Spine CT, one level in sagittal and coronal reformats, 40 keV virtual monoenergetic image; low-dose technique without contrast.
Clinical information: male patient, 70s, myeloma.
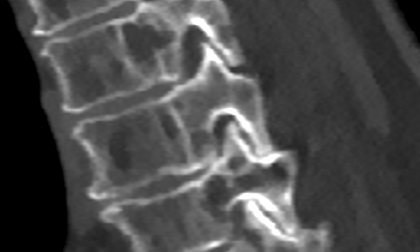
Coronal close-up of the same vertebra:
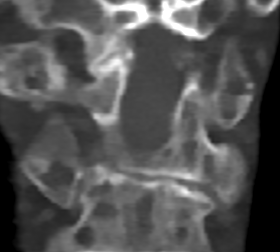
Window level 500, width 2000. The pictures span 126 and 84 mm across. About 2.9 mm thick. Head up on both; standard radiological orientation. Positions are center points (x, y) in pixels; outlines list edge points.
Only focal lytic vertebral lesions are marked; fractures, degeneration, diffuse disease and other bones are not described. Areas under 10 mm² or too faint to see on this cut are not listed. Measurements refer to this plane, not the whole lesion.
Thoracic spine.
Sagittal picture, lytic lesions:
[{"label": "osteolytic lesion", "size": "partly visible", "location": "center (56, 9)"},
{"label": "osteolytic lesion", "size": "18 x 10 mm", "location": "seen as 3 separate areas, of which the first was measured, center (84, 75), center (146, 43) and center (115, 69)"},
{"label": "osteolytic lesion", "size": "15 x 7 mm", "location": "center (120, 148)"},
{"label": "osteolytic lesion", "size": "8 x 4 mm", "location": "center (168, 126)"},
{"label": "osteolytic lesion", "size": "7 x 5 mm", "location": "center (199, 140)"},
{"label": "osteolytic lesion", "size": "partly visible", "location": "center (158, 244)"},
{"label": "osteolytic lesion", "size": "14 x 9 mm", "location": "seen as 2 separate areas, of which the first was measured, center (216, 199) and center (245, 182)"}]
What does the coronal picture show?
[{"label": "osteolytic lesion", "size": "6 x 4 mm", "location": "center (190, 150)"},
{"label": "osteolytic lesion", "size": "4 x 3 mm", "location": "center (208, 162)"},
{"label": "osteolytic lesion", "size": "6 x 5 mm", "location": "seen as 2 separate areas, of which the first was measured, center (83, 235) and center (102, 209)"},
{"label": "osteolytic lesion", "size": "6 x 4 mm", "location": "center (145, 203)"}]
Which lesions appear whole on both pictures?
Sagittal center (199, 140) matches coronal center (190, 150); AP 6 mm, transverse 4 mm, craniocaudal 6 mm.